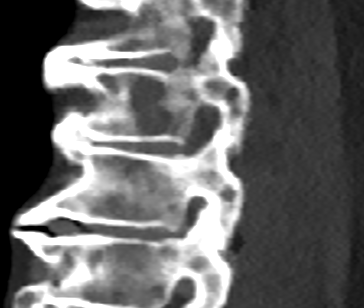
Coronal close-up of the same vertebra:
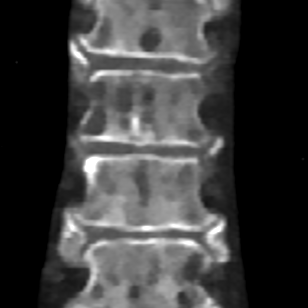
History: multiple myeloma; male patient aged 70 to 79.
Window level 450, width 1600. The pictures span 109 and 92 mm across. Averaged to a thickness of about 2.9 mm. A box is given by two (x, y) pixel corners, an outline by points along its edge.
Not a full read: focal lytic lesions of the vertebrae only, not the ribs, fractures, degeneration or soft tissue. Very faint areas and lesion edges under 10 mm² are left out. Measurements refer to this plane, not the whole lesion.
Two enlarged CT reformats of a vertebra, sagittal then coronal, monoenergetic 40 keV image; low-dose, no contrast.
Region: thoracic spine.
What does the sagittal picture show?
Focal lytic lesion, 5 by 4 mm, at (100, 75)-(115, 87). 20 by 12 mm focal lytic lesion, outline (137, 76) (146, 76) (163, 83) (164, 92) (158, 103) (173, 117) (170, 123) (176, 127) (174, 132) (169, 130) (159, 135) (143, 135) (139, 132) (135, 125) (135, 111) (129, 92) (131, 81).
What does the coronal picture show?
8 by 4 mm focal lytic lesion, at (97, 18)-(111, 45). Focal lytic lesion, 8 by 6 mm, outline (150, 26) (157, 29) (161, 40) (154, 50) (147, 51) (139, 44) (139, 39). 12 by 5 mm focal lytic lesion, seen as 5 separate areas, of which the first was measured, outline (123, 86) (132, 88) (131, 110) (125, 115) (128, 119) (126, 127) (120, 124) (123, 116) (116, 109) (116, 92), outline (97, 104) (105, 107) (105, 122) (102, 132) (92, 135) (82, 130), outline (97, 80) (105, 83) (107, 95) (103, 99) (92, 99) (88, 91) (90, 85), (142, 86)-(154, 105) and (142, 110)-(153, 121). 11 by 4 mm focal lytic lesion, outline (140, 166) (144, 167) (144, 176) (148, 182) (146, 203) (141, 201) (136, 182) (136, 171). Focal lytic lesion, 4 by 3 mm, at (92, 284)-(102, 297). 11 by 7 mm focal lytic lesion, outline (195, 254) (200, 256) (200, 277) (191, 283) (185, 282) (180, 285) (175, 273) (184, 266) (189, 256). Focal lytic lesion, partly visible, at (178, 291)-(191, 307).